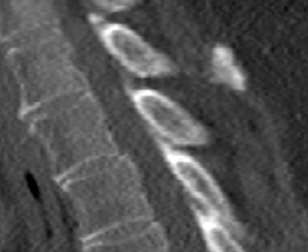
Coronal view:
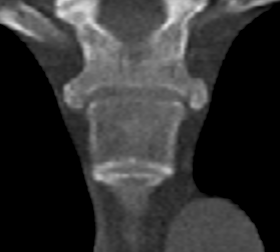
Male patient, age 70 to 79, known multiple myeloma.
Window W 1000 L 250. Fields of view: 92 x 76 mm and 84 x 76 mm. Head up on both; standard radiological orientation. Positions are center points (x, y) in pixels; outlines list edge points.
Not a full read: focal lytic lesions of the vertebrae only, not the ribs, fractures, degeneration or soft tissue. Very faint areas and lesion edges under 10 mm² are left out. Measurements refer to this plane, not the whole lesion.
Spine CT, one level in sagittal and coronal reformats, virtual monoenergetic reconstruction at 120 keV; low-dose technique without contrast.
Thoracic spine.
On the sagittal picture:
No lytic lesion is recorded on this cut.
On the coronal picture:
No lytic lesion is recorded on this cut.